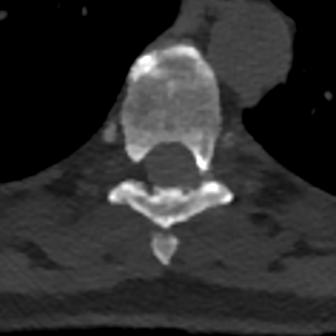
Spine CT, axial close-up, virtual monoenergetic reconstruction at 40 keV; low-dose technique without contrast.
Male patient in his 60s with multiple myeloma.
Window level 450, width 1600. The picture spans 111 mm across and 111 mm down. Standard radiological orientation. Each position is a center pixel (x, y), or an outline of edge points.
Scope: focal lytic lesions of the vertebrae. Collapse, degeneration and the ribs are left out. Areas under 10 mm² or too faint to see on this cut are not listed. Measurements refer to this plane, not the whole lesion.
Thoracic spine.
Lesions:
No lytic lesion is recorded on this cut.